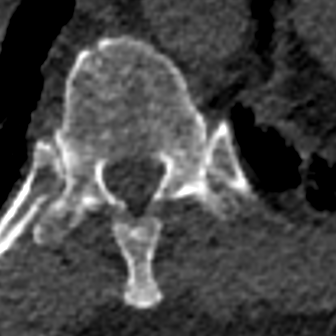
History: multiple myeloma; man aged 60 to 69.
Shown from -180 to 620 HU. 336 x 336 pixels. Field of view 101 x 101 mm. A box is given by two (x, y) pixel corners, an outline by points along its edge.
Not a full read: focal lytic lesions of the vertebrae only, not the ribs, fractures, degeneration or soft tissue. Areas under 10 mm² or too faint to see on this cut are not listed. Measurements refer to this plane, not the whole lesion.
Spine CT, axial close-up, standard (polyenergetic) image; non-contrast, dual-layer spectral CT.
Region: thoracic spine.
Vertebra: (34, 35)-(238, 242).
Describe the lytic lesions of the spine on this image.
9 x 7 mm osteolytic lesion, outline (137, 77) (149, 98) (135, 106) (126, 102) (123, 97) (128, 94) (128, 88).
Summary: one osteolytic lesion.